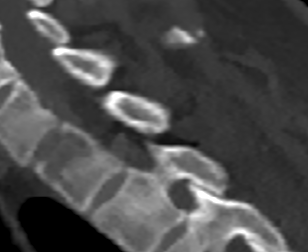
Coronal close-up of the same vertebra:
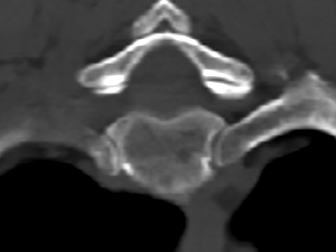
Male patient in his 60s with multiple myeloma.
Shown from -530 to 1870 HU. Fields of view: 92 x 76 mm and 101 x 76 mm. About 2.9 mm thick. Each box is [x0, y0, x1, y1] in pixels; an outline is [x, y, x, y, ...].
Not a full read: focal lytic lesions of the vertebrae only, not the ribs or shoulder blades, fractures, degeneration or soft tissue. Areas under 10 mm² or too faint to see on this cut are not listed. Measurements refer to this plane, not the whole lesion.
Sagittal and coronal CT close-ups of one vertebra, 40 keV virtual monoenergetic image; low-dose technique without contrast.
Cervical and thoracic spine.
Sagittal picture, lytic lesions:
- Osteolytic lesion, 16 by 7 mm, outline [68, 133, 81, 137, 85, 145, 66, 161, 59, 172, 60, 178, 48, 178, 45, 172, 47, 162, 56, 157, 56, 146, 69, 143, 66, 136].
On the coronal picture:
Osteolytic lesion, 21 by 9 mm, at [127, 132, 195, 162].
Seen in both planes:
The lesion at [45, 133, 85, 178] (sagittal) is the one at [127, 132, 195, 162] (coronal).